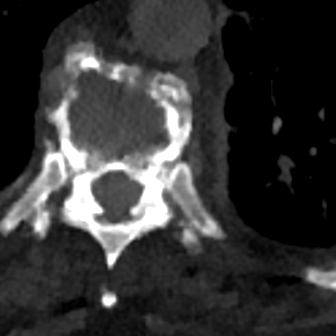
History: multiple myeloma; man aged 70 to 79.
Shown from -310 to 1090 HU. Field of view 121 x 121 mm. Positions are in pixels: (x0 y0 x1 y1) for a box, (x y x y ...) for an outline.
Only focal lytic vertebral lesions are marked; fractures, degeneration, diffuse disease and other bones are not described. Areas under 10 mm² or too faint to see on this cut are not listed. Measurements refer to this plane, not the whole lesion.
Axial CT slice, enlarged on the vertebra, monoenergetic 40 keV image; low-dose technique without contrast.
The slice lies in the thoracic spine.
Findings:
Focal lytic lesion, 41 x 27 mm, outline (81 72 95 72 122 83 127 92 142 91 149 96 164 111 161 129 169 143 119 160 113 149 101 152 74 144 67 116 70 102 80 92 75 79).
In all, one focal lytic lesion on this image.